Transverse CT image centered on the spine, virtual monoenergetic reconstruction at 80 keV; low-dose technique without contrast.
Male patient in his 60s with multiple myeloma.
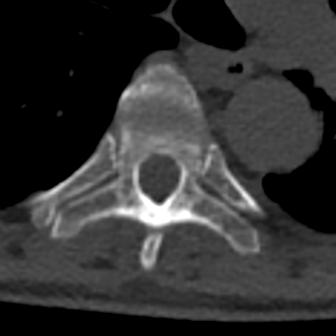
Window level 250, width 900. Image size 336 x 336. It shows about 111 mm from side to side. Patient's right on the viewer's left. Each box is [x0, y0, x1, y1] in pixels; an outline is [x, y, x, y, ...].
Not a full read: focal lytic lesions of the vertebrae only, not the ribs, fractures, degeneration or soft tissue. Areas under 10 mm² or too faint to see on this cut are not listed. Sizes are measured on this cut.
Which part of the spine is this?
Thoracic spine.
The vertebra's cross-section is at [52, 131, 259, 251].
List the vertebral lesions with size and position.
No lytic lesion is recorded on this cut.